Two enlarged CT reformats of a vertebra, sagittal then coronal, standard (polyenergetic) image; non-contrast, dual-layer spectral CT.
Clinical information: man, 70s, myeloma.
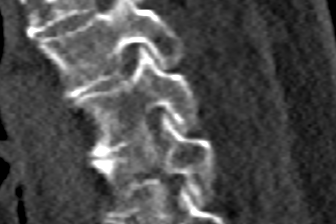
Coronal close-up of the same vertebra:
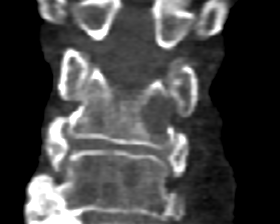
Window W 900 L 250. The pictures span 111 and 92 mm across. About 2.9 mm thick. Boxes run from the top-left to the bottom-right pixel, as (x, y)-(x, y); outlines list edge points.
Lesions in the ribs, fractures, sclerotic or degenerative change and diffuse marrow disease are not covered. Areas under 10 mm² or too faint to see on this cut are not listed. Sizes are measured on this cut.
Thoracic spine.
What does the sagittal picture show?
- Focal osteolytic lesion, partly visible, at (27, 0)-(50, 20).
- Focal osteolytic lesion, 13 by 10 mm, at (116, 92)-(147, 130).
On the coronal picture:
- Focal osteolytic lesion, 13 by 10 mm, at (141, 95)-(170, 134).
- Focal osteolytic lesion, 7 by 6 mm, at (76, 183)-(97, 203).
- Focal osteolytic lesion, 6 by 4 mm, at (103, 183)-(116, 200).
- Focal osteolytic lesion, 8 by 5 mm, at (124, 163)-(140, 186).
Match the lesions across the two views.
Sagittal (116, 92)-(147, 130) matches coronal (141, 95)-(170, 134); AP 10 mm, transverse 10 mm, craniocaudal 13 mm.